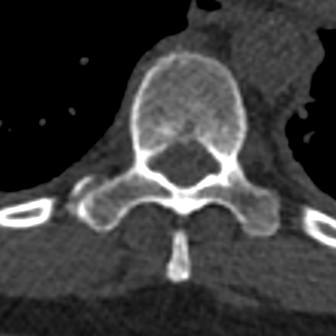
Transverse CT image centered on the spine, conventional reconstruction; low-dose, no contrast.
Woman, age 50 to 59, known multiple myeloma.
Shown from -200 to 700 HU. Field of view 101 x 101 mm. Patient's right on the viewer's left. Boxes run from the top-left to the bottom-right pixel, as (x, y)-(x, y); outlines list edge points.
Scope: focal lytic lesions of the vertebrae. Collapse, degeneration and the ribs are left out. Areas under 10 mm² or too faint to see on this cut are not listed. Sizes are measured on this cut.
Region: thoracic spine.
The vertebra's cross-section is at (81, 51)-(279, 234).
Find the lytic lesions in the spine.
No focal lytic lesion is marked on this image.